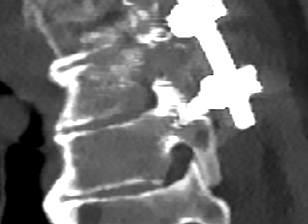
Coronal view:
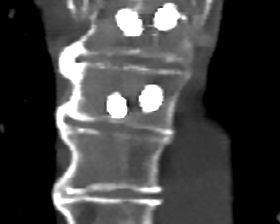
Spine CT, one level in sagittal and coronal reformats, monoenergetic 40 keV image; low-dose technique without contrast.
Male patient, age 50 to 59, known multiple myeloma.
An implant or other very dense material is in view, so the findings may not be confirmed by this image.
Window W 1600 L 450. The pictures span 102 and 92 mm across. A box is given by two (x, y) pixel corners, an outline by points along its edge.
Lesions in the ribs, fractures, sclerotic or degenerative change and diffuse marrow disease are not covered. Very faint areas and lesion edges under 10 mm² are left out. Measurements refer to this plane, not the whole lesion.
Region: thoracic spine.
Centered on T5. Neighbors in view: T4, T6 and T7.
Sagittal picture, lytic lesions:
Partly visible osteolytic lesion, at (80, 204)-(101, 223).
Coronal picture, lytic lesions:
Osteolytic lesion, partly visible, at (75, 203)-(98, 223).